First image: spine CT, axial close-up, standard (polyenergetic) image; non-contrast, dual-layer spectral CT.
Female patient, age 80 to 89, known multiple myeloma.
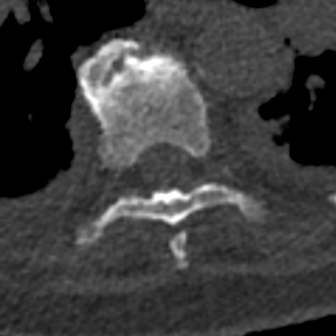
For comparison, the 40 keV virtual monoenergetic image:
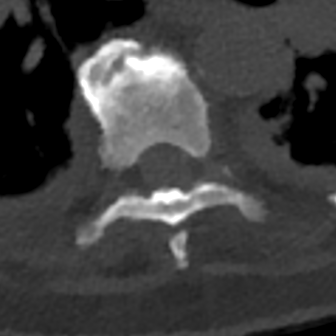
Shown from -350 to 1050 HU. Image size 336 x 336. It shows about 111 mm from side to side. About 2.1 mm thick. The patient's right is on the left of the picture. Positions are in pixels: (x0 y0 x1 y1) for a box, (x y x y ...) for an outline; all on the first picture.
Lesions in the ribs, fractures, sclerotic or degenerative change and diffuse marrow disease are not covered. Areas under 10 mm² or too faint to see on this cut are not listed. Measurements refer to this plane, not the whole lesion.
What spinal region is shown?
Thoracic spine.
Vertebra: (79 41 263 245).
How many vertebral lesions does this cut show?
No lytic lesion is recorded on this cut.